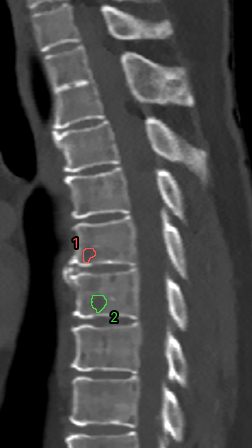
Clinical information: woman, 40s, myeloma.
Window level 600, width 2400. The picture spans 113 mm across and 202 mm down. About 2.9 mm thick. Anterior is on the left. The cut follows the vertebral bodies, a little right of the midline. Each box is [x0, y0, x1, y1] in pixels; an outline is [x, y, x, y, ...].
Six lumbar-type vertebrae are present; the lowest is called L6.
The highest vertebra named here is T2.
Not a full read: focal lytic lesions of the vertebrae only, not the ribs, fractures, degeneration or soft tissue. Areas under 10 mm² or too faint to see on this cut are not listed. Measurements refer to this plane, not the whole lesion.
Sagittal reconstruction of a spine CT, monoenergetic 40 keV image; low-dose, no contrast.
The image shows T2 to T11.
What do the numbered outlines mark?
1. Osteolytic lesion, 0.6 x 0.4 cm, at [84, 249, 94, 261].
2. Osteolytic lesion, 0.7 x 0.6 cm, at [92, 296, 105, 311].